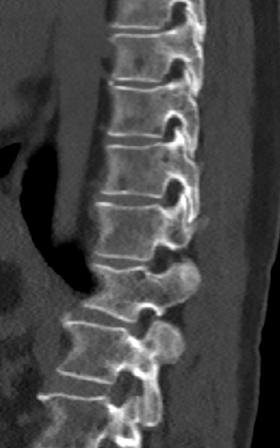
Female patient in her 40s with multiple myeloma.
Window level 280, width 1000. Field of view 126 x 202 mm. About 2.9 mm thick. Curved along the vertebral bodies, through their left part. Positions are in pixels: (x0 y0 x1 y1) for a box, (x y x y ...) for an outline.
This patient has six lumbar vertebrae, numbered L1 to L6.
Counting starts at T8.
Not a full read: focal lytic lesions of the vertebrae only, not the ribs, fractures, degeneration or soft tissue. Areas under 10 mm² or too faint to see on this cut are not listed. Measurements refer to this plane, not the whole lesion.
Spine CT, sagittal reformat, monoenergetic 80 keV image; non-contrast, dual-layer spectral CT.
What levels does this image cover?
Levels shown: T8 to L3.
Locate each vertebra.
T8: (113 0 205 39)
T9: (110 19 203 94)
T10: (108 74 198 154)
T11: (102 128 198 219)
T12: (95 193 205 277)
L1: (83 264 198 361)
L2: (56 318 168 425)
L3: (35 393 140 447)
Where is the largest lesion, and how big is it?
14 x 8 mm focal osteolytic lesion, outline (137 43 155 44 148 49 142 49 140 51 143 54 148 55 143 58 144 64 140 70 137 70 134 65 136 51 132 48).
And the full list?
- 14 x 8 mm focal osteolytic lesion, outline (137 43 155 44 148 49 142 49 140 51 143 54 148 55 143 58 144 64 140 70 137 70 134 65 136 51 132 48).
- 5 x 3 mm focal osteolytic lesion, at (119 178 126 189).
- 5 x 4 mm focal osteolytic lesion, at (136 271 144 280).
- 9 x 4 mm focal osteolytic lesion, in 2 parts (size of the first), (82 416 96 432) and (97 419 107 429).